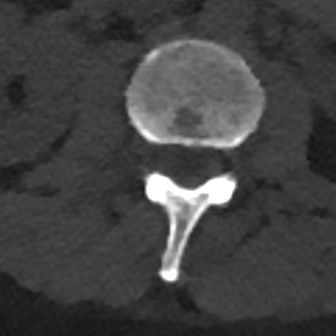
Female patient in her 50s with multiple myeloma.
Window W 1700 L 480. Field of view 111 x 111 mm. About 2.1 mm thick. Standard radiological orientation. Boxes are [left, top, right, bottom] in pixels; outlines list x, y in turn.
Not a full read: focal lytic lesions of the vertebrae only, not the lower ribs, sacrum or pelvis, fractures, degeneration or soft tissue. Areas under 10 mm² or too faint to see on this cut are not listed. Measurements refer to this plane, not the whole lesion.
Axial CT of the spine, zoomed in, virtual monoenergetic reconstruction at 40 keV; unenhanced low-dose dual-energy scan.
Lumbar spine.
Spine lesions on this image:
[{"label": "lytic lesion", "size": "11 x 9 mm", "location": "[173, 107, 200, 137]"}]